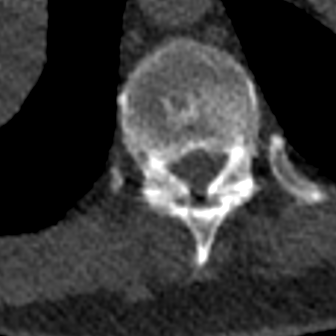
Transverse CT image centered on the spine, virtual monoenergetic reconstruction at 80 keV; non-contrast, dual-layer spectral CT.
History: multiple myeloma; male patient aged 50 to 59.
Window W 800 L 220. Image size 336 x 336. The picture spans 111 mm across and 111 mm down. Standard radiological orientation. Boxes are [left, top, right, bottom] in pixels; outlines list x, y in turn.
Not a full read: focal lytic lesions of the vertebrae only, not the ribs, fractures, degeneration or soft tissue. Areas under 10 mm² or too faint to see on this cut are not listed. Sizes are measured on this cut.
Region: thoracic spine.
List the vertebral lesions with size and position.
No focal lytic lesion is marked on this image.